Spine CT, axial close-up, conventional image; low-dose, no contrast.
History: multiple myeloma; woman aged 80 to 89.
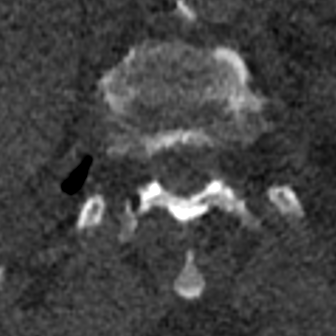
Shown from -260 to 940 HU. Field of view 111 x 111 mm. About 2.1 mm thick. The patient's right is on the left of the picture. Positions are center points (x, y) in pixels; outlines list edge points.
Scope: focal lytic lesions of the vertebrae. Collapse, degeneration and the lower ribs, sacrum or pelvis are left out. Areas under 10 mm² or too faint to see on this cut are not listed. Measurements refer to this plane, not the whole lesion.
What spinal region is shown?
The slice lies in the thoracic and lumbar spine.
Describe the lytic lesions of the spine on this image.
No lytic lesion is recorded on this cut.